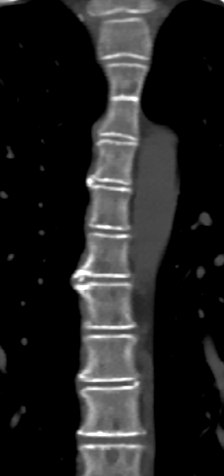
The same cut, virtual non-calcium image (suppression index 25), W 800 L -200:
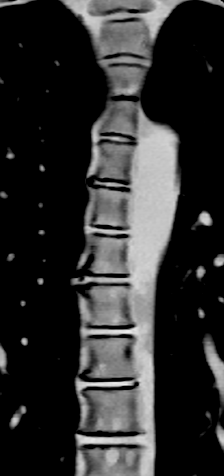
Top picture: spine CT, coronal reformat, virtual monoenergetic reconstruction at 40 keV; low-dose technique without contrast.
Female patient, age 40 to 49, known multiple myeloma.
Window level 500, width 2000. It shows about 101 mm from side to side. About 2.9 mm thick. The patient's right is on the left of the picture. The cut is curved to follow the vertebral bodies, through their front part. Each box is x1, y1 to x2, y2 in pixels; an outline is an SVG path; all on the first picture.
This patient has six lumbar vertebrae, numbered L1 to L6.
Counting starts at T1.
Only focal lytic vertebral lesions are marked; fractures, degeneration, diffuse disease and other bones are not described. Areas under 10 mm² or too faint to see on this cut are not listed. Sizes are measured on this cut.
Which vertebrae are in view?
The image shows T1 to T11.
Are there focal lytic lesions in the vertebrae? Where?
Lytic lesion, 6 by 3 mm, at x1=128 y1=83 x2=136 y2=93.
Lytic lesion, 7 by 5 mm, at x1=95 y1=259 x2=107 y2=271.
Lytic lesion, 8 by 6 mm, at x1=106 y1=450 x2=118 y2=465.